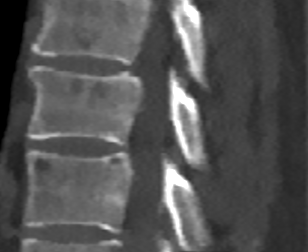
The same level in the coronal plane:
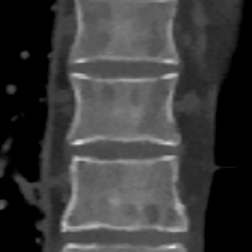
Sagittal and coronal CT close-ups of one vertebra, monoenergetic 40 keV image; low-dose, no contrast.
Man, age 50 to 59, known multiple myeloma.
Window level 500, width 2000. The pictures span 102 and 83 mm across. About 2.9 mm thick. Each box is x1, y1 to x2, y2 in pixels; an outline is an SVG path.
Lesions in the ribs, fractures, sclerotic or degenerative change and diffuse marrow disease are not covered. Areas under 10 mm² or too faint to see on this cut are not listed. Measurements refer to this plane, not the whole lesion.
Region: thoracic spine.
Centered on T9. Neighbors in view: T8, T10 and T11.
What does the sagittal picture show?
6 mm focal osteolytic lesion, at x1=75 y1=38 x2=94 y2=51.
5 mm focal osteolytic lesion, at x1=70 y1=79 x2=80 y2=92.
10 mm focal osteolytic lesion, at x1=87 y1=82 x2=109 y2=108.
6 mm focal osteolytic lesion, at x1=34 y1=158 x2=51 y2=177.
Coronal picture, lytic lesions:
5 mm focal osteolytic lesion, at x1=84 y1=12 x2=97 y2=26.
6 mm focal osteolytic lesion, at x1=101 y1=84 x2=115 y2=99.
6 mm focal osteolytic lesion, at x1=152 y1=77 x2=168 y2=94.
6 mm focal osteolytic lesion, at x1=146 y1=205 x2=159 y2=222.
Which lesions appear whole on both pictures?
The lesion at x1=87 y1=82 x2=109 y2=108 (sagittal) is the one at x1=101 y1=84 x2=115 y2=99 (coronal): 7 mm front to back, 5 mm side to side, 9 mm tall.